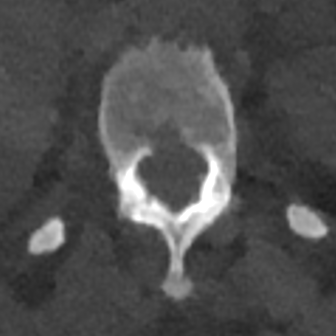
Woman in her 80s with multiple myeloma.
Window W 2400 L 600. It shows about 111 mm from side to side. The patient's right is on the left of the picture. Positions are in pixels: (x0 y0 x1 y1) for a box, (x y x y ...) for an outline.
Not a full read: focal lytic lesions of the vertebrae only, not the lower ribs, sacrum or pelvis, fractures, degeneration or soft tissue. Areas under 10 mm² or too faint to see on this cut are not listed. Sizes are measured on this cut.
Axial CT of the spine, zoomed in, 40 keV virtual monoenergetic image; low-dose technique without contrast.
Region: thoracic and lumbar spine.
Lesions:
No lytic lesion was outlined on this cut.